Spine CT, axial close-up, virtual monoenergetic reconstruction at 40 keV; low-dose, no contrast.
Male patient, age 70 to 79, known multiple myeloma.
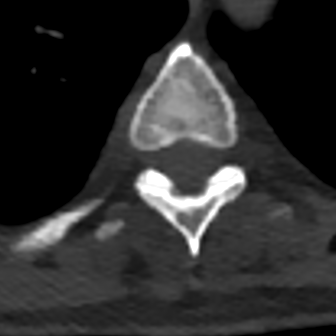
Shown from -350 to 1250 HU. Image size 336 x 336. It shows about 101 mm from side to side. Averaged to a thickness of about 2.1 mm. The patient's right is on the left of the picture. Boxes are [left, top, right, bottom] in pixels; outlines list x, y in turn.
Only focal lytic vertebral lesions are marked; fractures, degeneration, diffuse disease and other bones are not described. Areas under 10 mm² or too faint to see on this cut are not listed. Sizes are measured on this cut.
Region: thoracic spine.
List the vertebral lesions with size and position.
No focal lytic lesion is marked on this image.